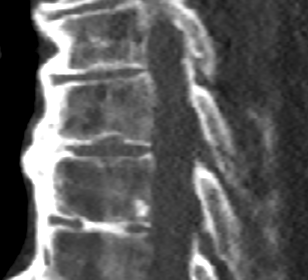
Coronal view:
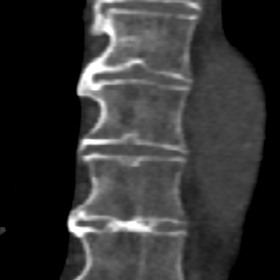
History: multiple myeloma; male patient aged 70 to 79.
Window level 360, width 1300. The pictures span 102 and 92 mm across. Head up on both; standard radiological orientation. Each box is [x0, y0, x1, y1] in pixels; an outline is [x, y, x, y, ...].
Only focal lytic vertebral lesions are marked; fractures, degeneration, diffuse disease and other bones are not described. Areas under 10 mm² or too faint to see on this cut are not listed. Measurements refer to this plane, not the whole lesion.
Sagittal and coronal CT close-ups of one vertebra, standard (polyenergetic) image; low-dose technique without contrast.
The pictures show the thoracic spine.
The pictures are centered on T6. Also in view: T4, T5, T7 and T8.
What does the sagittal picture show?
16 mm focal osteolytic lesion, outline [128, 11, 134, 11, 131, 23, 136, 30, 140, 31, 141, 41, 134, 41, 133, 34, 128, 31, 126, 36, 118, 42, 114, 53, 110, 53, 109, 48, 113, 39, 107, 33, 109, 17].
8 mm focal osteolytic lesion, at [83, 108, 102, 128].
12 mm focal osteolytic lesion, at [68, 195, 99, 217].
Partly shown focal osteolytic lesion, at [59, 233, 99, 279].
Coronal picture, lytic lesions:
- 7 mm focal osteolytic lesion, at [160, 52, 180, 67].
- 6 mm focal osteolytic lesion, at [119, 107, 133, 124].
- 6 mm focal osteolytic lesion, at [166, 92, 180, 107].
- 7 mm focal osteolytic lesion, at [119, 195, 135, 216].
- 10 mm focal osteolytic lesion, in 2 parts (size of the first), [115, 232, 138, 258] and [119, 263, 135, 279].
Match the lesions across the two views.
Sagittal [83, 108, 102, 128] matches coronal [119, 107, 133, 124]; AP 6 mm, transverse 5 mm, craniocaudal 7 mm.
The lesion at [68, 195, 99, 217] (sagittal) is the one at [119, 195, 135, 216] (coronal): 10 mm front to back, 5 mm side to side, 7 mm tall.